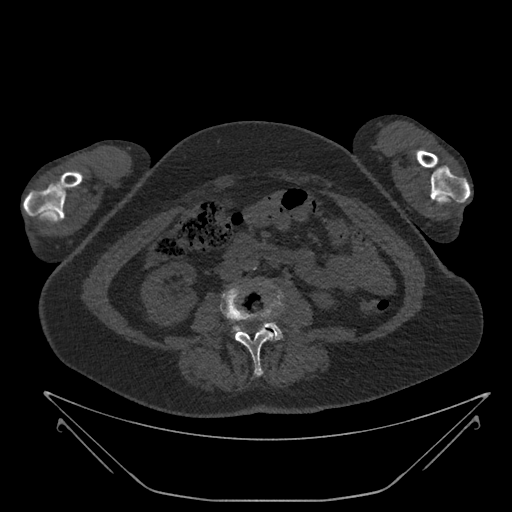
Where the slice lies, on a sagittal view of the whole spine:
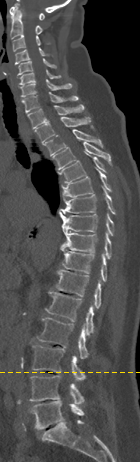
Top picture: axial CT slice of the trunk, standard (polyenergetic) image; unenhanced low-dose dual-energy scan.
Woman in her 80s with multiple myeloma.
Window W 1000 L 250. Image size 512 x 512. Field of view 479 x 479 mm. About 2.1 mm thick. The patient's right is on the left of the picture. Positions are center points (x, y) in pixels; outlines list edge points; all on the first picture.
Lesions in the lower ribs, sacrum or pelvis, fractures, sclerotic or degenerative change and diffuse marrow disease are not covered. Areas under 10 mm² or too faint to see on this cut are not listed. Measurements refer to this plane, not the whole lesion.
Levels in the slice: L3 and L4.
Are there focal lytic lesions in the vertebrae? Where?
No lytic lesion is recorded on this cut.